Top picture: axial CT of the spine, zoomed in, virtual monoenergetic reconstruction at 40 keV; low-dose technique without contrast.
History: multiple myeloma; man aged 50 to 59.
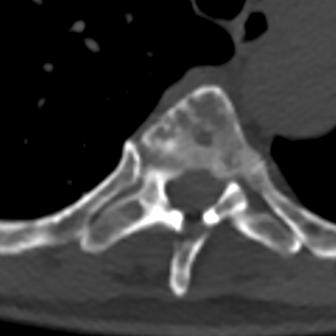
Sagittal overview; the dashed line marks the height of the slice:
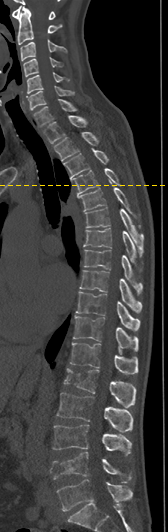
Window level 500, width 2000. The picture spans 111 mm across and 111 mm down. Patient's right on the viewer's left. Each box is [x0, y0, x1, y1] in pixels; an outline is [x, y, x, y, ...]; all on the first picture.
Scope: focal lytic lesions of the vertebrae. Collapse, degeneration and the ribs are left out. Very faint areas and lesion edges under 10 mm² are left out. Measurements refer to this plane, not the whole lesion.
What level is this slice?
Levels in the slice: T4 and T5.
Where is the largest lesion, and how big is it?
- 18 mm lytic lesion, in 2 parts (size of the first), outline [204, 94, 213, 94, 222, 100, 222, 131, 219, 132, 209, 122, 203, 125, 205, 130, 211, 131, 211, 142, 207, 146, 202, 146, 193, 140, 192, 126, 200, 120, 195, 116, 195, 111, 187, 105, 187, 100, 197, 101] and outline [176, 111, 186, 115, 189, 127, 185, 129, 177, 126, 168, 137, 157, 137, 156, 131, 159, 128, 163, 128, 165, 132, 170, 128, 170, 121, 176, 118].